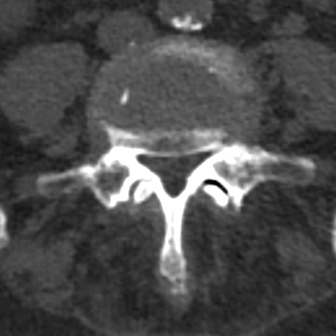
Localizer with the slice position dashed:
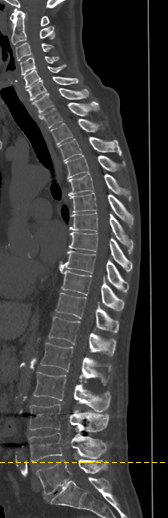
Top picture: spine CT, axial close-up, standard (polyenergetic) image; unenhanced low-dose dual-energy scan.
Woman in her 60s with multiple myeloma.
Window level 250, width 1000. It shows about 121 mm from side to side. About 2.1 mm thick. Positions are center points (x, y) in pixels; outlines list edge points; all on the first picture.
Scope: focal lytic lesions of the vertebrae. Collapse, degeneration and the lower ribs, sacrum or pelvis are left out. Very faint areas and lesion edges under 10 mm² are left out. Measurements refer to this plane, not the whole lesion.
The slice cuts parts of L4 and L5.
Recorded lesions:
No lytic lesion is recorded on this cut.